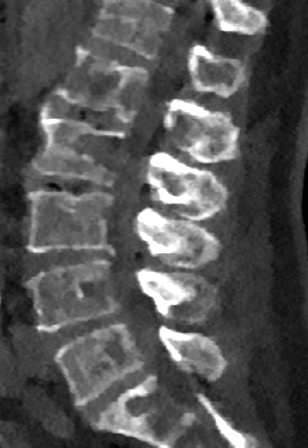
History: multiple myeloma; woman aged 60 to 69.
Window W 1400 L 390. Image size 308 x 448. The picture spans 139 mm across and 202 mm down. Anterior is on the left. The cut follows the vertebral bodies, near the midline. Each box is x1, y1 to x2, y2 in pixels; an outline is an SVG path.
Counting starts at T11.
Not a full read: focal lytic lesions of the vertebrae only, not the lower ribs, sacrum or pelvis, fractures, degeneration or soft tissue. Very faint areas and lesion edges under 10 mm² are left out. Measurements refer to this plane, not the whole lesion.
Sagittal CT reformat of the spine, 40 keV virtual monoenergetic image; low-dose technique without contrast.
The image shows T11 to L5.
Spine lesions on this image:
24 mm lytic lesion, in 2 parts (size of the first), outline M87 57L93 59L87 70L90 75L94 73L108 75L114 71L119 74L117 85L106 92L103 98H95L88 88L71 90L68 86L75 69Z and x1=118 y1=83 x2=141 y2=110.
21 mm lytic lesion, at x1=73 y1=134 x2=119 y2=170.
23 mm lytic lesion, in 2 parts (size of the first), outline M50 198H54V203L60 210L69 213L68 218L73 224L80 226V230L66 229L64 231L60 228L48 234V243L46 245L43 243L37 245L36 233L39 222L36 214L38 206L42 201Z and x1=89 y1=222 x2=99 y2=233.
20 mm lytic lesion, in 2 parts (size of the first), outline M39 283H45L48 286V290L53 298H63L68 292H73L77 300V303H73L68 309L63 307L54 308L52 310V318L55 322L52 324L45 322L46 319L42 311L44 308V300L40 297V290L38 288Z and x1=79 y1=281 x2=104 y2=301.
15 mm lytic lesion, outline M115 333L119 334V344L125 356L121 365L118 364L115 358L103 351L105 343L112 340Z.